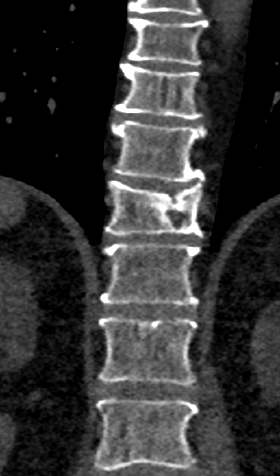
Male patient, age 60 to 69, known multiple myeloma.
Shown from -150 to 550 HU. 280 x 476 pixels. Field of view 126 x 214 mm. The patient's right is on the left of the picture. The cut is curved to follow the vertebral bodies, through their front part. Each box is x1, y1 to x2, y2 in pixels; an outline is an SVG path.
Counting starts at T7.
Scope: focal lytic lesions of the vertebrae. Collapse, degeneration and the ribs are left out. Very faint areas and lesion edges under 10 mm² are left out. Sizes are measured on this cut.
Spine CT, coronal reformat, conventional image; non-contrast, dual-layer spectral CT.
Levels shown: T7 to L2.
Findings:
| Label | Size on this cut | Position |
|---|---|---|
| focal osteolytic lesion | 12 x 3 mm | in 3 parts (size of the first), x1=161 y1=78 x2=167 y2=104, x1=175 y1=89 x2=180 y2=107 and x1=147 y1=92 x2=156 y2=101 |
| focal osteolytic lesion | 7 x 5 mm | x1=125 y1=203 x2=135 y2=217 |
| focal osteolytic lesion | 9 x 8 mm | x1=168 y1=211 x2=187 y2=227 |
| focal osteolytic lesion | 12 x 6 mm | x1=119 y1=259 x2=143 y2=275 |